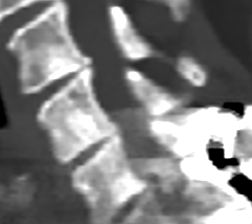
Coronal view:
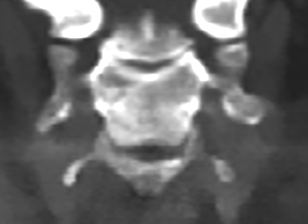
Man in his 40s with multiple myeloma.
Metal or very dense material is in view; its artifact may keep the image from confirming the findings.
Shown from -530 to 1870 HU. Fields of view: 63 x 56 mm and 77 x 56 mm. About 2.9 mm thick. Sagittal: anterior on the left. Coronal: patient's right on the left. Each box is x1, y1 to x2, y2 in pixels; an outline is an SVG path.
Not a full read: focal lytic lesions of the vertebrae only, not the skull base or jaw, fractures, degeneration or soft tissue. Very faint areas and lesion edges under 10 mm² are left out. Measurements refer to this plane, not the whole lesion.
Spine CT, one level in sagittal and coronal reformats, 40 keV virtual monoenergetic image; low-dose, no contrast.
Region: cervical spine.
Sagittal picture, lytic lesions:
No lytic lesion is recorded on this cut.
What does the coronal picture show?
No lytic lesion is recorded on this cut.